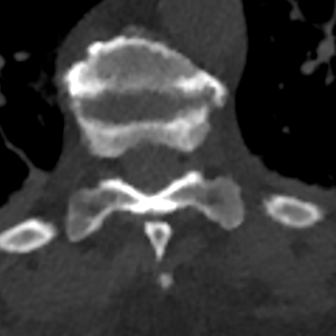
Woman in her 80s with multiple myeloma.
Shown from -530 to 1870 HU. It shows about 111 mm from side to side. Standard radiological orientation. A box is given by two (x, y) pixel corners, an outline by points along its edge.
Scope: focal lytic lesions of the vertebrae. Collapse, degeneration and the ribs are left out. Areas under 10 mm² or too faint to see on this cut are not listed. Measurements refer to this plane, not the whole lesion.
Axial CT of the spine, zoomed in, virtual monoenergetic reconstruction at 40 keV; low-dose, no contrast.
Region: thoracic spine.
The slice cuts parts of T9, T10 and T11.
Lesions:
No focal lytic lesion is marked on this image.